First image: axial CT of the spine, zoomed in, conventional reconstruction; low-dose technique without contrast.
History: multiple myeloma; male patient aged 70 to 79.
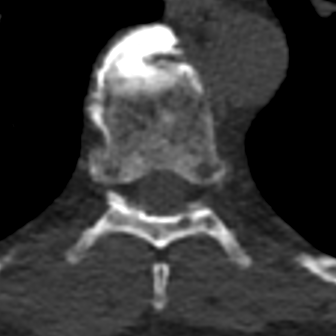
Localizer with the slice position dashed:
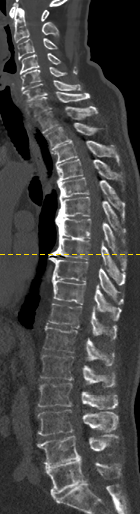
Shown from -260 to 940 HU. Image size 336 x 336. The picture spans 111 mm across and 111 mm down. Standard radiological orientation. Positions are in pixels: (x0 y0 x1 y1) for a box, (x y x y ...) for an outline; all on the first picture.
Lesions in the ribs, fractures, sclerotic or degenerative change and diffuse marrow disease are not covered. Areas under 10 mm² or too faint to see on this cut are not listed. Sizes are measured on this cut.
The slice cuts parts of T7 and T8.
Lesions:
| Finding | Size | Location |
|---|---|---|
| focal osteolytic lesion | 4 x 3 mm | (107 166 117 174) |
| focal osteolytic lesion | 9 x 5 mm | (132 101 156 118) |
| focal osteolytic lesion | 6 x 5 mm | (196 163 212 177) |